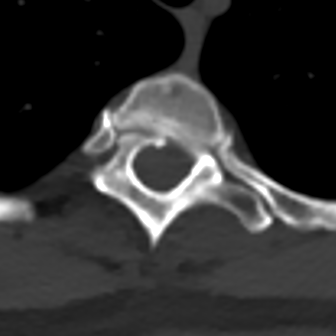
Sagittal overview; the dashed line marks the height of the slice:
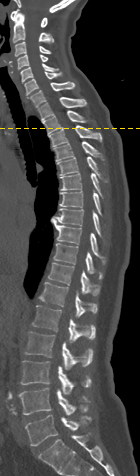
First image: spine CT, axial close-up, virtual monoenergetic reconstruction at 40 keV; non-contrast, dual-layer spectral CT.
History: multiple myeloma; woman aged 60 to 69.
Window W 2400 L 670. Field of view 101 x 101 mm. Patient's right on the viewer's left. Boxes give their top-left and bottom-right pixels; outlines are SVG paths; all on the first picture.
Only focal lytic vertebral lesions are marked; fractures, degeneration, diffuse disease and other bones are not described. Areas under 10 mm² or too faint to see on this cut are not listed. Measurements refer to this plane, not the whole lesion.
The slice cuts parts of T2 and T3.
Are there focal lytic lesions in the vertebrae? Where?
No lytic lesion is recorded on this cut.